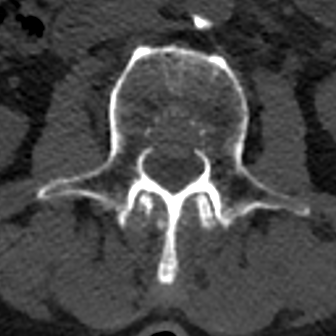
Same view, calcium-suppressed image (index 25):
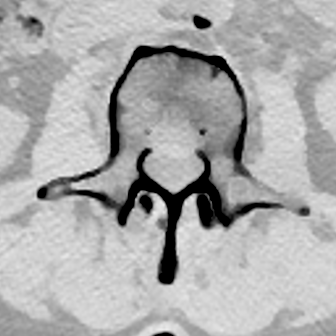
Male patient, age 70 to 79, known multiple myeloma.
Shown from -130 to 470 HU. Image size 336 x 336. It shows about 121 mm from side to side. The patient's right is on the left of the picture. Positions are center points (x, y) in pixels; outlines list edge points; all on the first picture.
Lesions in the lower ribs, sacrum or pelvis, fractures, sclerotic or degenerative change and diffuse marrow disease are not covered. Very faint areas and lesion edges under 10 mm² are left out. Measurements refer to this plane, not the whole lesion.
First image: axial CT slice, enlarged on the vertebra, monoenergetic 80 keV image; unenhanced low-dose dual-energy scan.
Lumbar spine.
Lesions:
Focal osteolytic lesion, 14 by 10 mm, outline (169, 117) (180, 120) (196, 136) (196, 143) (193, 147) (167, 145) (161, 142) (160, 135).
In all, one focal osteolytic lesion on this image.